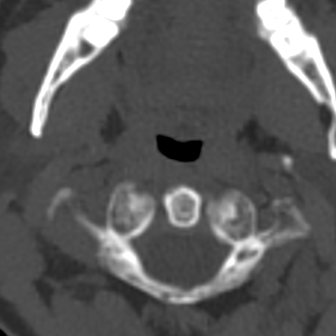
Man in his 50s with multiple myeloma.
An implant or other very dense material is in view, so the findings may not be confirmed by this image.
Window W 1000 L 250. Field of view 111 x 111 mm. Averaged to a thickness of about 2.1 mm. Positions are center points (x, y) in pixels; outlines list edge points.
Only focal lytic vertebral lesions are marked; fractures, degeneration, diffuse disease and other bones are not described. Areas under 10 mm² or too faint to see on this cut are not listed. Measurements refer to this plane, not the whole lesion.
Axial CT of the spine, zoomed in, monoenergetic 120 keV image; non-contrast, dual-layer spectral CT.
The slice cuts parts of C1 and C2.
Recorded lesions:
No lytic lesion is recorded on this cut.